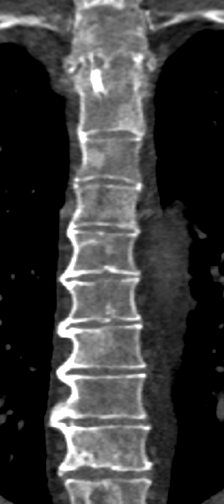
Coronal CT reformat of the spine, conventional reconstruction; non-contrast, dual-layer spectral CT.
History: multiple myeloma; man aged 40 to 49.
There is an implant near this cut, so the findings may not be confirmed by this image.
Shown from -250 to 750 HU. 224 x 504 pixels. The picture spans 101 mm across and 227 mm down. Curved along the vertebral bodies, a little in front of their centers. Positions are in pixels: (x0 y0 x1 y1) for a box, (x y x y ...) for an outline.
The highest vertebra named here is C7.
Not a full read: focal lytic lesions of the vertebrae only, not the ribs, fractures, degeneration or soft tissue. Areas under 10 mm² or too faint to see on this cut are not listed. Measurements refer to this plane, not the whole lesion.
Vertebrae in view: C7 to T11.
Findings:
Lytic lesion, 8 x 5 mm, at (96 187 109 204). Lytic lesion, partly shown, at (91 489 106 503).
Total: two lytic lesions.